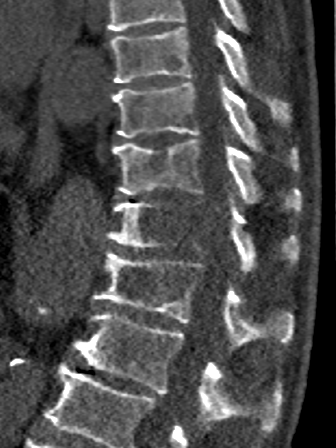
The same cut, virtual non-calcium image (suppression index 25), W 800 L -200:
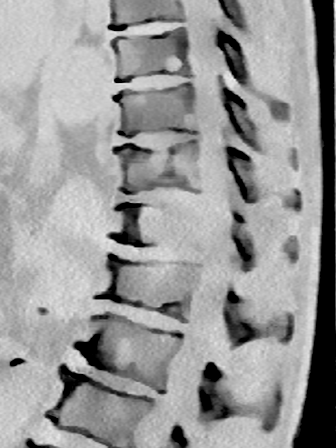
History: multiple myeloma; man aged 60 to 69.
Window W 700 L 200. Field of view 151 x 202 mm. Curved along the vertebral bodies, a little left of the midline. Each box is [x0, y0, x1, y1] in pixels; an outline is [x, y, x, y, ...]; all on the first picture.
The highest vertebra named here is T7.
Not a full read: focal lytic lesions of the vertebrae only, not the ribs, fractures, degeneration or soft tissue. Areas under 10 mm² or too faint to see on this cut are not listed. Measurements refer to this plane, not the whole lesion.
First image: sagittal reconstruction of a spine CT, conventional image; low-dose, no contrast.
Vertebrae in view: T7 to L2.
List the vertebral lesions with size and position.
| Finding | Size | Location |
|---|---|---|
| focal lytic lesion | 8 mm | [165, 55, 181, 70] |
| focal lytic lesion | 12 mm, attenuation near 60 HU | [149, 151, 168, 174] |
| focal lytic lesion | 29 mm, attenuation near 40 HU | outline [188, 205, 198, 207, 196, 235, 191, 242, 174, 243, 158, 242, 152, 238, 143, 239, 138, 219, 145, 208, 159, 210] |
| focal lytic lesion | 18 mm, attenuation near 40 HU | [118, 266, 155, 299] |
| focal lytic lesion | 12 mm, attenuation near 30 HU | [116, 338, 130, 363] |